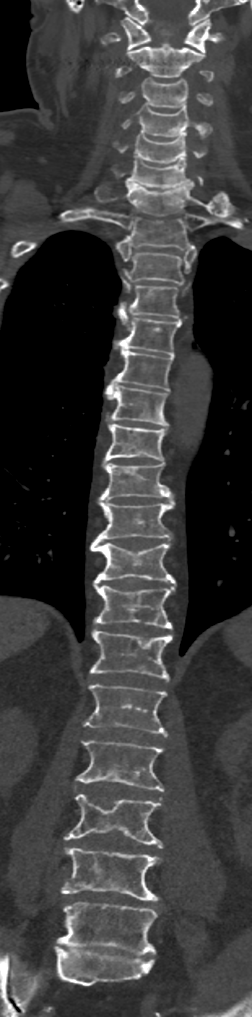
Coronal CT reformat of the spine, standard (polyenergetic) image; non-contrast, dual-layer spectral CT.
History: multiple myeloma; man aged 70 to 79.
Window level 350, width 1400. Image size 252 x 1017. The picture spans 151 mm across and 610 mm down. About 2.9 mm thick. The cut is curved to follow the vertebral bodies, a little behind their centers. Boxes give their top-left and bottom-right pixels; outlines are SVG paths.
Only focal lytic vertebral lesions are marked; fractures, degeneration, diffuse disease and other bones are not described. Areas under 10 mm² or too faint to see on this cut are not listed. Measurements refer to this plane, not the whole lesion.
Levels shown: C1 to L5.
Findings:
- Lytic lesion, 4 by 3 mm, at x1=142 y1=111 x2=148 y2=115.
- Lytic lesion, 6 by 5 mm, at x1=173 y1=223 x2=181 y2=230.
- Lytic lesion, 11 by 5 mm, at x1=161 y1=329 x2=168 y2=347.
- Lytic lesion, 7 by 3 mm, at x1=150 y1=398 x2=155 y2=408.
- Lytic lesion, 13 by 6 mm, at x1=134 y1=610 x2=155 y2=620.
- Lytic lesion, 11 by 8 mm, seen as 2 separate areas, of which the first was measured, x1=86 y1=810 x2=99 y2=826 and x1=81 y1=824 x2=85 y2=832.
- Lytic lesion, 19 by 10 mm, seen as 2 separate areas, of which the first was measured, x1=119 y1=860 x2=139 y2=887 and x1=75 y1=860 x2=94 y2=881.